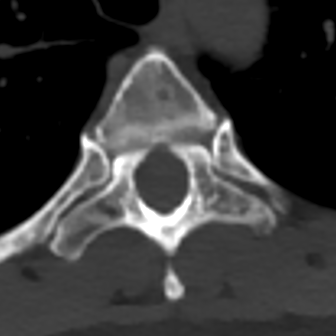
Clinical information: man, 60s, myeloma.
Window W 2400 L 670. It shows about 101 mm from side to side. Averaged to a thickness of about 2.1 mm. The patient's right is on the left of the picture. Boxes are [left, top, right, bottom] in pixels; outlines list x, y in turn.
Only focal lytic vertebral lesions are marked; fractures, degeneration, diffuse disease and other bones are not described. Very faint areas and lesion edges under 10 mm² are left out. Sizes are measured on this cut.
Spine CT, axial close-up, 40 keV virtual monoenergetic image; unenhanced low-dose dual-energy scan.
The slice lies in the thoracic spine.
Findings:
No lytic lesion is recorded on this cut.